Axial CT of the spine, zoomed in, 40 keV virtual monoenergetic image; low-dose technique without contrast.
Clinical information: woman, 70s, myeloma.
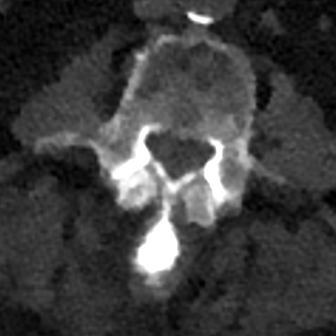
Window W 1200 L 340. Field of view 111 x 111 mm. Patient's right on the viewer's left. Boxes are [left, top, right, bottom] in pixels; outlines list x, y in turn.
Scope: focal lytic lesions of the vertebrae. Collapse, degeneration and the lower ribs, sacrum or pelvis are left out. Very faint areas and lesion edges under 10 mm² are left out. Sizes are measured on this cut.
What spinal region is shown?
The slice lies in the lumbar spine.
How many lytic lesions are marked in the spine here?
No lytic lesion was outlined on this cut.